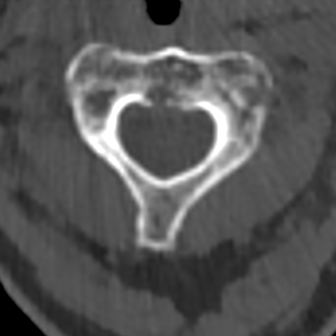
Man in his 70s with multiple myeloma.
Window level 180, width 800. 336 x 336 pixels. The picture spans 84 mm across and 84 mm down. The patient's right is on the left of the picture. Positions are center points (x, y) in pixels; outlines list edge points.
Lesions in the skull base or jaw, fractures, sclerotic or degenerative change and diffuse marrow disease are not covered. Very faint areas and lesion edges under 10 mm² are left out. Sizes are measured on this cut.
Transverse CT image centered on the spine, virtual monoenergetic reconstruction at 120 keV; non-contrast, dual-layer spectral CT.
The slice passes through C2.
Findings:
7 mm osteolytic lesion, at center (98, 102). Osteolytic lesion, 4 mm, at center (122, 72). Osteolytic lesion, 14 mm, outline (168, 56) (196, 64) (201, 76) (194, 86) (187, 85) (180, 78) (171, 79) (166, 85) (169, 97) (157, 105) (148, 92) (153, 87) (161, 86) (163, 81) (152, 73) (151, 67) (156, 60). Osteolytic lesion, 5 mm, at center (231, 66).
Summary: four osteolytic lesions. The largest measures 14 mm.